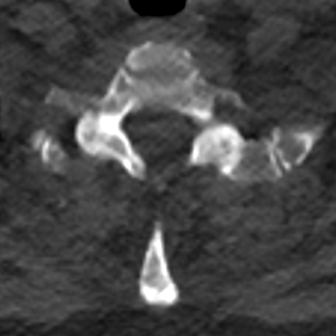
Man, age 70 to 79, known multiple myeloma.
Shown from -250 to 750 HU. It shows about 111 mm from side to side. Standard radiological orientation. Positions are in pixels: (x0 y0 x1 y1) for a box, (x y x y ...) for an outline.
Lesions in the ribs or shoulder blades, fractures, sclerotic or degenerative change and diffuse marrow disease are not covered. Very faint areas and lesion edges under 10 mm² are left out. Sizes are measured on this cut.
Spine CT, axial close-up, conventional image; low-dose technique without contrast.
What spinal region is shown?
The slice lies in the cervical and thoracic spine.
The slice cuts parts of C6, C7 and T1.
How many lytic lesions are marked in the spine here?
No focal lytic lesion is marked on this image.